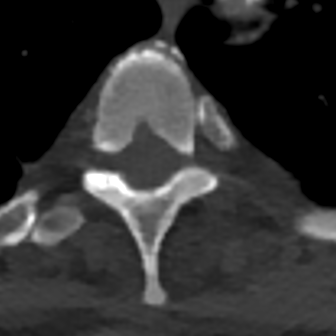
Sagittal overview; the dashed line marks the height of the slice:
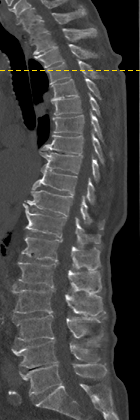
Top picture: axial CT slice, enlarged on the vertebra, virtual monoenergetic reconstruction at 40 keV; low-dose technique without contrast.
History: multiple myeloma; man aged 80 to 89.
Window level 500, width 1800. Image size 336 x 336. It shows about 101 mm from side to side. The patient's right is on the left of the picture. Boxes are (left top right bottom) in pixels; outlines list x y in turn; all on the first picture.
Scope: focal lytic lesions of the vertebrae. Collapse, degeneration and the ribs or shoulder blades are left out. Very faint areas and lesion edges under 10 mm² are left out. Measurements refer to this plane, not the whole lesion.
The slice cuts parts of T3 and T4.
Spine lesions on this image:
No focal lytic lesion is marked on this image.